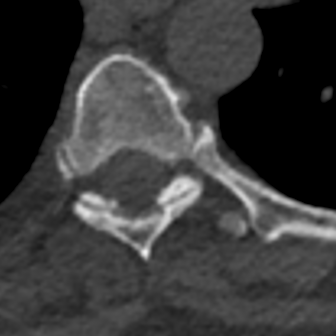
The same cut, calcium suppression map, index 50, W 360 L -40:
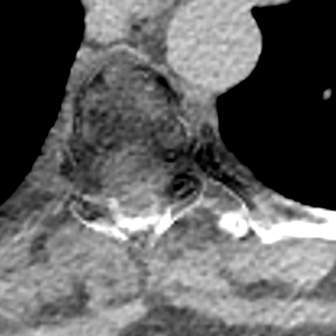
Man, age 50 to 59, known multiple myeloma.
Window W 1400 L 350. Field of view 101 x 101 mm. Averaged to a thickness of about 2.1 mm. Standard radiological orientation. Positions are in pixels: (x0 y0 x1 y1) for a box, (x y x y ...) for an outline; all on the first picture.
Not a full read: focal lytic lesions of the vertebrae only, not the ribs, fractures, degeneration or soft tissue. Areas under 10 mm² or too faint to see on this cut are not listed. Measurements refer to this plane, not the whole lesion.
First image: spine CT, axial close-up, conventional image; low-dose, no contrast.
Region: thoracic spine.
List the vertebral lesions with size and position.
8 by 4 mm osteolytic lesion, at (105 61 121 86). 9 by 5 mm osteolytic lesion, at (138 94 158 118).
In all, two osteolytic lesions on this image.